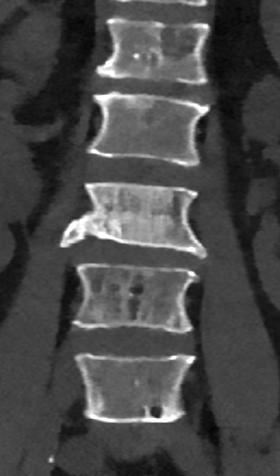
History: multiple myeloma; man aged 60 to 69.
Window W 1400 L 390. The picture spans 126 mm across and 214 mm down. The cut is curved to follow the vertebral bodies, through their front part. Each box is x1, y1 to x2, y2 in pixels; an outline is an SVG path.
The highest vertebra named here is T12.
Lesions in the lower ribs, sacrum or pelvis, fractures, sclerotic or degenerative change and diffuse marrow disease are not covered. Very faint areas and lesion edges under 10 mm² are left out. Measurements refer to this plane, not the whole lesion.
Coronal CT reformat of the spine, monoenergetic 40 keV image; unenhanced low-dose dual-energy scan.
Levels shown: T12 to L5.
Lesions:
1.2 x 0.5 cm osteolytic lesion, at x1=168 y1=196 x2=179 y2=221. Osteolytic lesion, 1.0 x 0.5 cm, in 2 parts (size of the first), x1=128 y1=297 x2=138 y2=318 and x1=130 y1=284 x2=142 y2=295.
In all, two osteolytic lesions on this image. Largest: 1.2 x 0.5 cm.